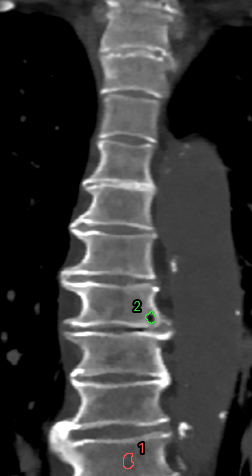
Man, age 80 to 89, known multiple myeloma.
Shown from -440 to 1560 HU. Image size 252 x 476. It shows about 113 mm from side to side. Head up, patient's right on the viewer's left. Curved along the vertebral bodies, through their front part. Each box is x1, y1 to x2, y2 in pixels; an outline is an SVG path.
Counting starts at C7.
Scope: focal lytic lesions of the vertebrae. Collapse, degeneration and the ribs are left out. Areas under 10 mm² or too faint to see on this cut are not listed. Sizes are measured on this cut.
Coronal reconstruction of a spine CT, 40 keV virtual monoenergetic image; non-contrast, dual-layer spectral CT.
Levels shown: C7 to T10.
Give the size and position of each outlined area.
1. Focal osteolytic lesion, 0.6 x 0.4 cm, at x1=124 y1=454 x2=132 y2=467.
2. Focal osteolytic lesion, 0.5 x 0.3 cm, at x1=146 y1=312 x2=154 y2=322.